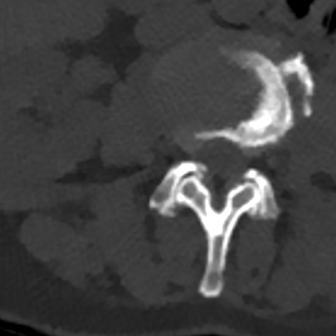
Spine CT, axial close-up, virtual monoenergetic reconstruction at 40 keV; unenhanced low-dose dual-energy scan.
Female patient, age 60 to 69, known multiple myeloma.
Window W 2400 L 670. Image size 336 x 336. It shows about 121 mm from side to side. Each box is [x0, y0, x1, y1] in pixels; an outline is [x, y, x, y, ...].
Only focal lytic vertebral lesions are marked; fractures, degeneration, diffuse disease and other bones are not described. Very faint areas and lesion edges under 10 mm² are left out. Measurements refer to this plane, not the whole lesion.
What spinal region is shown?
Lumbar spine.
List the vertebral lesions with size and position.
No lytic lesion was outlined on this cut.